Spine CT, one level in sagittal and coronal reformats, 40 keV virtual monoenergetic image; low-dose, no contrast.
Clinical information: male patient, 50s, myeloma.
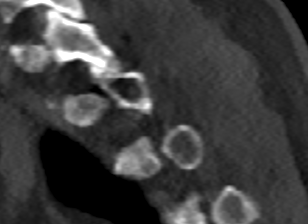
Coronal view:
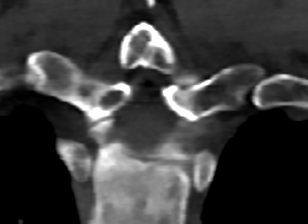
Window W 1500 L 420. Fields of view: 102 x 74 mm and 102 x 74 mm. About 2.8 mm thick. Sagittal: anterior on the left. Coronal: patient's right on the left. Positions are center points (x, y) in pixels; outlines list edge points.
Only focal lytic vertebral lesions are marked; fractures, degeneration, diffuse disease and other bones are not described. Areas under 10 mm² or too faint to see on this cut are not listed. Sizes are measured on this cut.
Cervical and thoracic spine.
Centered on T2. Neighbors in view: C7, T1, T3 and T4.
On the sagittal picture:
- 1.0 x 0.7 cm focal lytic lesion, outline (117, 78) (133, 78) (140, 90) (138, 95) (132, 100) (127, 100) (112, 89) (110, 85).
- 1.0 x 0.7 cm focal lytic lesion, outline (181, 131) (190, 135) (196, 148) (190, 160) (185, 162) (181, 162) (183, 154) (175, 151) (172, 145) (173, 139).
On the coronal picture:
- 0.6 x 0.4 cm focal lytic lesion, at center (111, 98).
- 1.9 x 0.6 cm focal lytic lesion, outline (242, 71) (246, 72) (242, 82) (228, 86) (217, 103) (207, 109) (202, 108) (197, 99) (207, 86) (214, 84) (220, 78) (228, 78).
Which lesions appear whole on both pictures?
The lesion at center (125, 89) (sagittal) is the one at center (221, 90) (coronal).